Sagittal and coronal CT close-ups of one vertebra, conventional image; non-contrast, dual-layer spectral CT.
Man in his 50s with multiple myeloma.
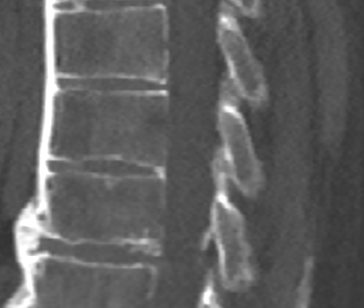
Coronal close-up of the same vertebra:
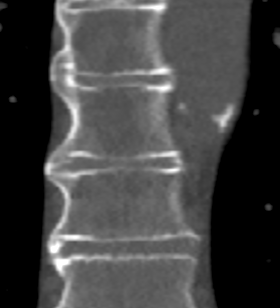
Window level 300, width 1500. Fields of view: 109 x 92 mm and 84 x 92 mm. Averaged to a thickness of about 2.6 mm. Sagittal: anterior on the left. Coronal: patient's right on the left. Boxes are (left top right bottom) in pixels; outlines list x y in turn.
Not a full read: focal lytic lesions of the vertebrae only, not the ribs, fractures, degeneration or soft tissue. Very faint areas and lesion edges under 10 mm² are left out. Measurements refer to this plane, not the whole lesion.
The pictures show the thoracic spine.
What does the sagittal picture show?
Lytic lesion, 19 x 16 mm, at (57 14 112 71); attenuation near 70 HU.
Lytic lesion, 18 x 11 mm, at (54 97 91 157); attenuation near 50 HU.
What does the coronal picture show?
Lytic lesion, 22 x 18 mm, outline (101 11 122 11 130 19 140 14 143 21 143 25 129 28 129 43 135 50 134 61 110 72 91 69 74 47 74 34 81 26 83 15); attenuation near 60 HU.
Lytic lesion, 22 x 16 mm, at (86 87 143 154); attenuation near 50 HU.
Lytic lesion, 6 x 5 mm, at (74 180 90 198).
Lytic lesion, 6 x 4 mm, at (124 180 140 196).
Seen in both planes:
The lesion at (57 14 112 71) (sagittal) is the one at (74 11 143 72) (coronal): 17 mm front to back, 21 mm side to side, 18 mm tall.
The lesion at (54 97 91 157) (sagittal) is the one at (86 87 143 154) (coronal): 11 mm front to back, 17 mm side to side, 20 mm tall.